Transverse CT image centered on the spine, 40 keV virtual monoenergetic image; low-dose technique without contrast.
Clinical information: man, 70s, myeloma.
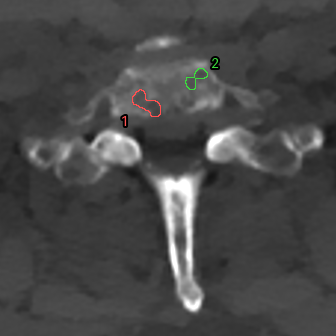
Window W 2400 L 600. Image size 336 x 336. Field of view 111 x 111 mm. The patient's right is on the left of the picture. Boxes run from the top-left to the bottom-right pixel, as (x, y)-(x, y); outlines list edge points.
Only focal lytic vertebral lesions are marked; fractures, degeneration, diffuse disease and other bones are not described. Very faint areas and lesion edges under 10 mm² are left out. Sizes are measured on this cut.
Region: cervical and thoracic spine.
The slice cuts parts of C7 and T1.
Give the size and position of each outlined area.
1. Osteolytic lesion, 10 x 5 mm, outline (140, 90) (146, 101) (154, 101) (158, 104) (157, 115) (152, 115) (148, 109) (134, 103) (133, 97).
2. Osteolytic lesion, 8 x 4 mm, at (186, 69)-(206, 88).